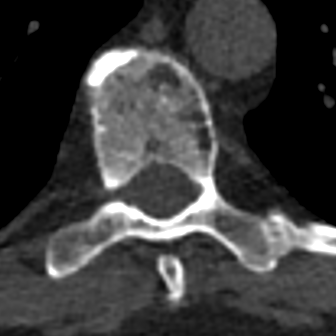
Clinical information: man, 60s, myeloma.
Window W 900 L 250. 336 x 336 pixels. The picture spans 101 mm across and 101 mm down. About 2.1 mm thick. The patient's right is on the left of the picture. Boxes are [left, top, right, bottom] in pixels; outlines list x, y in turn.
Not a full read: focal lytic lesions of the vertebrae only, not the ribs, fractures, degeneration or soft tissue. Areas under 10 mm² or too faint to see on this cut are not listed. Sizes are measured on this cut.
Transverse CT image centered on the spine, standard (polyenergetic) image; unenhanced low-dose dual-energy scan.
Thoracic spine.
The slice cuts parts of T8 and T9.
T9 lies at [46, 50, 279, 276].
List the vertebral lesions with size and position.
Osteolytic lesion, 10 x 8 mm, at [150, 63, 178, 89]. 7 x 4 mm osteolytic lesion, in 2 parts (size of the first), [196, 128, 211, 150] and [176, 112, 204, 122].
In all, two osteolytic lesions on this image. Largest: 10 x 8 mm.